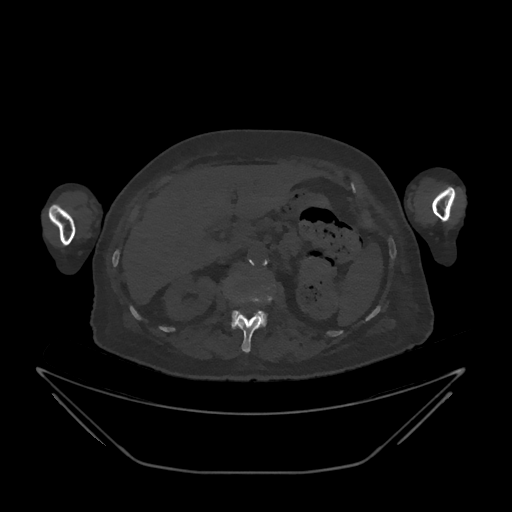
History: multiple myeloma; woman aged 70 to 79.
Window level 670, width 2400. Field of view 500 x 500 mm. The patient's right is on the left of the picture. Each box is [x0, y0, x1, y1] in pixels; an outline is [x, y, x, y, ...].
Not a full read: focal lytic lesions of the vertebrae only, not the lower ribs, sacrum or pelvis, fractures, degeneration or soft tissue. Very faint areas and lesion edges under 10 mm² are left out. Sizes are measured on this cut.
Axial CT slice of the trunk, monoenergetic 40 keV image; low-dose, no contrast.
The slice lies in the lumbar spine.
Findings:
No lytic lesion is recorded on this cut.